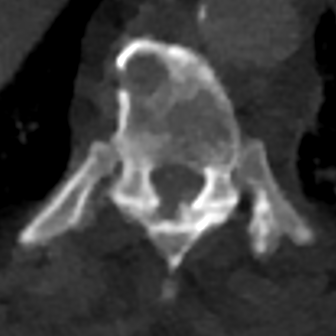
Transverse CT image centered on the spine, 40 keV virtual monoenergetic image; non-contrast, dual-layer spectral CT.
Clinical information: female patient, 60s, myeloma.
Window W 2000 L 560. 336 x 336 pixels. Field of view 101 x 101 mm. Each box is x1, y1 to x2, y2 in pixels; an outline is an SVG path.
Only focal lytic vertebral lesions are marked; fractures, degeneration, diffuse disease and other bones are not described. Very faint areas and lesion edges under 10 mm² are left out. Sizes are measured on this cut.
The slice lies in the thoracic spine.
The slice cuts parts of T9 and T10.
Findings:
Lytic lesion, 15 x 12 mm, seen as 2 separate areas, of which the first was measured, x1=120 y1=55 x2=168 y2=95 and x1=133 y1=99 x2=150 y2=123.